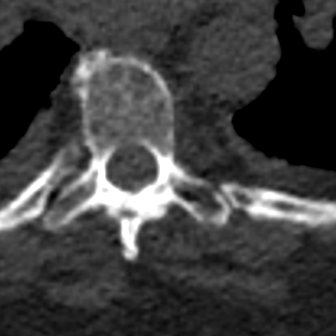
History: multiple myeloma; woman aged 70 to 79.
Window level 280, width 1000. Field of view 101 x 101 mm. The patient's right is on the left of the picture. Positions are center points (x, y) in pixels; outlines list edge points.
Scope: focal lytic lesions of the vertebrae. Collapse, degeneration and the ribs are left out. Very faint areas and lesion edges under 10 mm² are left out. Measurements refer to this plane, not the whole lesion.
Axial CT of the spine, zoomed in, standard (polyenergetic) image; non-contrast, dual-layer spectral CT.
The slice lies in the thoracic spine.
Recorded lesions:
[{"label": "focal osteolytic lesion", "size": "0.9 x 0.7 cm", "location": "center (142, 85)"}]